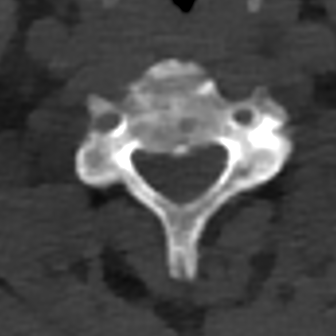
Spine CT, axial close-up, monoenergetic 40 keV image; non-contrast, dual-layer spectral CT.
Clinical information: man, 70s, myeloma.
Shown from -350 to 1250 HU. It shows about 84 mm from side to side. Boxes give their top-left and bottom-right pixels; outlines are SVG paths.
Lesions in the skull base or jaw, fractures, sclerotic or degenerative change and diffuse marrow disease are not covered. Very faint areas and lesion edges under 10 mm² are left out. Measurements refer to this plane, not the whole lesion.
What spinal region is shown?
The slice lies in the cervical spine.
Vertebra: x1=76 y1=79 x2=290 y2=277.
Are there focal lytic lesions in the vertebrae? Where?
No lytic lesion was outlined on this cut.